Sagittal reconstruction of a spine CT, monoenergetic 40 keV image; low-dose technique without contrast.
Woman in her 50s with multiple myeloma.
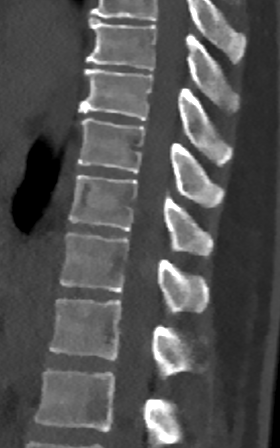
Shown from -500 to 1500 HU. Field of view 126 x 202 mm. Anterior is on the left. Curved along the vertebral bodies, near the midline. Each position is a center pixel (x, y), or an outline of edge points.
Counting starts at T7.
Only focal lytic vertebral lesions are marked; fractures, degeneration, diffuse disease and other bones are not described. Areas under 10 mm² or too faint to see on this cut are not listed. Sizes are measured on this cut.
Vertebrae in view: T7 to L3.
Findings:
Focal lytic lesion, 10 by 3 mm, at center (84, 195). Focal lytic lesion, 13 by 10 mm, at center (96, 408).
In all, two focal lytic lesions on this image. Largest: 13 by 10 mm.